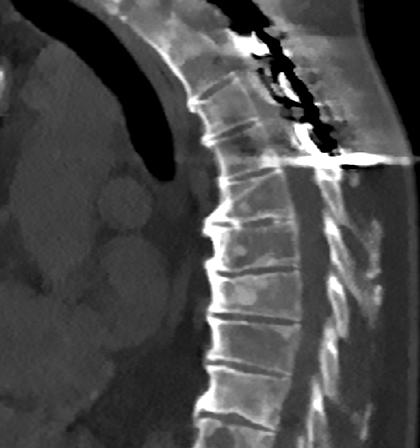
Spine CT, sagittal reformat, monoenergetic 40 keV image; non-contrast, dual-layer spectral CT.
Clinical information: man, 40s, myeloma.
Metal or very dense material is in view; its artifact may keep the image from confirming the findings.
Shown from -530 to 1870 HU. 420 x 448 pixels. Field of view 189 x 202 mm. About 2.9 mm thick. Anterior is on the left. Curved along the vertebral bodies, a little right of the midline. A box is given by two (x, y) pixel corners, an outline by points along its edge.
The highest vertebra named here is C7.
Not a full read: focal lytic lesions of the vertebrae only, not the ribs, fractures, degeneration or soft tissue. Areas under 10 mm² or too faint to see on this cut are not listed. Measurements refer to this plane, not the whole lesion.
Vertebrae in view: C7 to T11.
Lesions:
12 x 8 mm lytic lesion, at (231, 134)-(255, 153). Partly visible lytic lesion, at (206, 428)-(233, 447).
In all, two lytic lesions on this image.